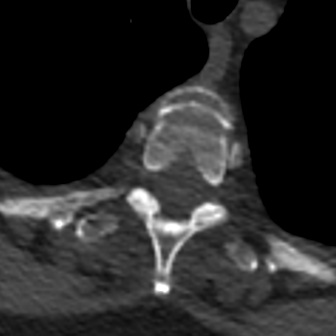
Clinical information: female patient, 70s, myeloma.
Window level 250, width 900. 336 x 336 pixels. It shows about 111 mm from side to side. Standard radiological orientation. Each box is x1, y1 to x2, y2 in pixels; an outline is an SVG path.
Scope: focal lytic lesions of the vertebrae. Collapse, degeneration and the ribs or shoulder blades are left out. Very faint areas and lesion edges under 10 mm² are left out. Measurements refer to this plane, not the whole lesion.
Spine CT, axial close-up, conventional image; low-dose, no contrast.
Thoracic spine.
The slice cuts parts of T2, T3 and T4.
Findings:
No focal lytic lesion is marked on this image.